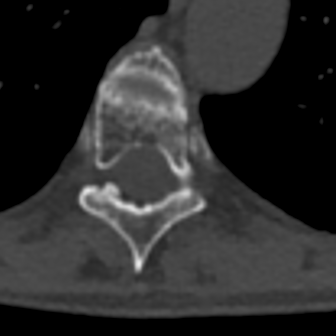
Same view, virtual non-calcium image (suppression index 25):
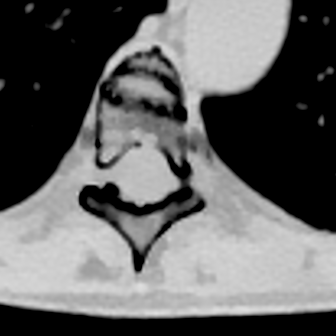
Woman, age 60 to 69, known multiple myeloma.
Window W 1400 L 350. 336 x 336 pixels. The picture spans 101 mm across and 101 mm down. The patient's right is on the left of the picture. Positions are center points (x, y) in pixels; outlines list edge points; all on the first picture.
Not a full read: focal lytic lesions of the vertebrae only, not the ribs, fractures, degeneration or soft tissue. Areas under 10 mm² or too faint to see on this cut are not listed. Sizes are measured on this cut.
First image: spine CT, axial close-up, conventional image; low-dose, no contrast.
Region: thoracic spine.
Findings:
[{"label": "lytic lesion", "size": "1.0 x 0.7 cm", "location": "in 2 parts (size of the first), center (113, 128) and center (109, 154)"}]